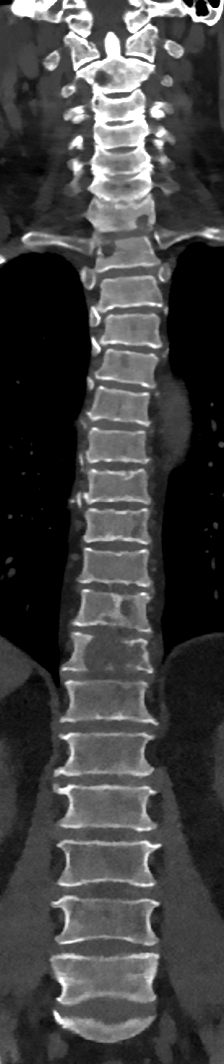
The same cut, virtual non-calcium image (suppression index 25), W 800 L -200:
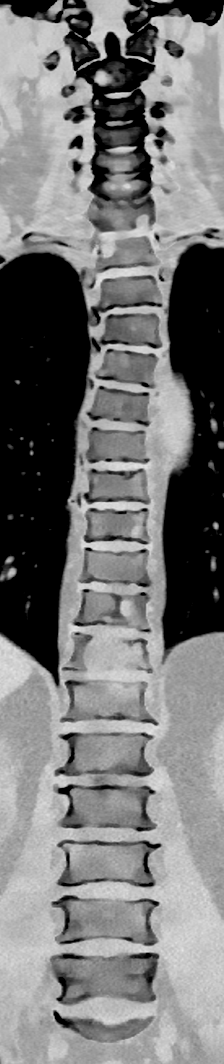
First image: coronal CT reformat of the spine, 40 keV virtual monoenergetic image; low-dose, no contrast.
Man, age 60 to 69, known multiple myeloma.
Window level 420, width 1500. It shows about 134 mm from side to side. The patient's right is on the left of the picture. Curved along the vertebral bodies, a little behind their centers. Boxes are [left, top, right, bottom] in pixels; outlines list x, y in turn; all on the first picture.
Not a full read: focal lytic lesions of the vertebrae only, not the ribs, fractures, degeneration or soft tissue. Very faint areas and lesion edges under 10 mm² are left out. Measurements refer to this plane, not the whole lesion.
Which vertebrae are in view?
Levels shown: C1 to L5.
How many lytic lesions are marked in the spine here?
Ten focal osteolytic lesions.
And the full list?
Focal osteolytic lesion, 10 mm, at [94, 71, 110, 85].
Focal osteolytic lesion, 4 mm, at [111, 185, 116, 189].
Focal osteolytic lesion, 11 mm, at [136, 215, 148, 229].
Focal osteolytic lesion, 11 mm, at [101, 242, 114, 257].
Focal osteolytic lesion, 8 mm, at [120, 355, 127, 366].
Focal osteolytic lesion, 5 mm, at [131, 440, 138, 446].
Focal osteolytic lesion, 11 mm, at [131, 521, 140, 537].
Focal osteolytic lesion, 10 mm, at [121, 600, 130, 616].
Focal osteolytic lesion, 36 mm, outline [98, 637, 112, 638, 128, 647, 140, 644, 142, 653, 138, 655, 140, 657, 139, 662, 134, 663, 131, 660, 121, 666, 114, 666, 110, 662, 104, 667, 87, 668, 84, 664, 83, 652, 88, 643].
Focal osteolytic lesion, 17 mm, at [114, 794, 141, 811].